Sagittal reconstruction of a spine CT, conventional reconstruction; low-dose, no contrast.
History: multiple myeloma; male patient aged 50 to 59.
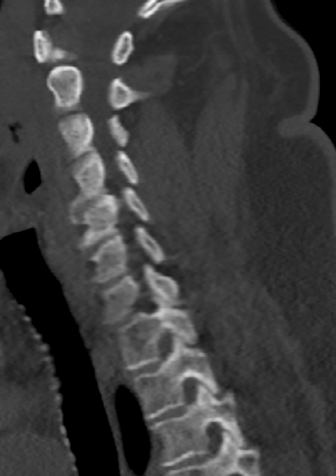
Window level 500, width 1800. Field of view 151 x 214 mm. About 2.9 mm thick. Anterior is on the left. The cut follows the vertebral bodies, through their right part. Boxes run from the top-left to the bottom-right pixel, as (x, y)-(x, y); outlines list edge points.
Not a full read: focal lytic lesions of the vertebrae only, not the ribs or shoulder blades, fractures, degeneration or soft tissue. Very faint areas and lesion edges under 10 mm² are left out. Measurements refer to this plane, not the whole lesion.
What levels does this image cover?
The image shows C1 to T4.
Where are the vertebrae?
C1: (34, 31)-(133, 64); C2: (47, 66)-(137, 111); C3: (58, 114)-(126, 156); C4: (71, 151)-(137, 206); C5: (71, 187)-(148, 247); C6: (90, 227)-(163, 283); C7: (103, 265)-(180, 323); T1: (119, 296)-(196, 369); T2: (132, 336)-(219, 419); T3: (150, 385)-(246, 465); T4: (166, 432)-(261, 475)
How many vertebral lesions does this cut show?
Two osteolytic lesions.
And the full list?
- 12 x 7 mm osteolytic lesion, at (127, 325)-(144, 351).
- Partly shown osteolytic lesion, at (190, 470)-(200, 475).